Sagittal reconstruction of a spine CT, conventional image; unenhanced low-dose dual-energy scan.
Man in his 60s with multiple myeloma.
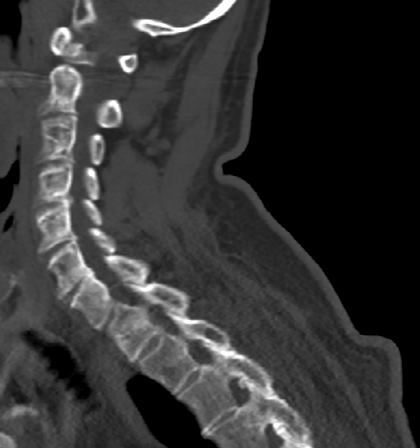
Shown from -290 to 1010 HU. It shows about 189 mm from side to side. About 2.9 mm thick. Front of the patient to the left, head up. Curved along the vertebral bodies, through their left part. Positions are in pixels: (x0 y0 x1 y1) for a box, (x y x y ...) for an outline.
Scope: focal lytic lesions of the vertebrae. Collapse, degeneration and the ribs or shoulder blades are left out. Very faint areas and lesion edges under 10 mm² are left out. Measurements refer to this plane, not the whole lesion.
Levels shown: C1 to T5.
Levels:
C1: (51 28 137 73); C2: (49 65 122 126); C3: (43 116 103 164); C4: (41 159 98 201); C5: (36 199 100 251); C6: (47 228 113 297); C7: (71 255 148 328); T1: (108 283 189 360); T2: (140 313 231 393); T3: (180 345 272 429); T4: (208 386 309 447); T5: (277 430 311 447)
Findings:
Lytic lesion, 4 mm, at (51 128 57 135). 5 mm lytic lesion, at (58 264 66 272). Lytic lesion, 5 mm, at (121 311 129 318). Lytic lesion, 18 mm, outline (165 337 173 341 170 352 161 361 167 367 174 368 174 373 170 377 165 376 162 373 162 368 160 366 145 365 145 362 152 359 154 355 160 352). Lytic lesion, 5 mm, at (206 330 216 337).
In all, five lytic lesions on this image. The largest measures 18 mm.